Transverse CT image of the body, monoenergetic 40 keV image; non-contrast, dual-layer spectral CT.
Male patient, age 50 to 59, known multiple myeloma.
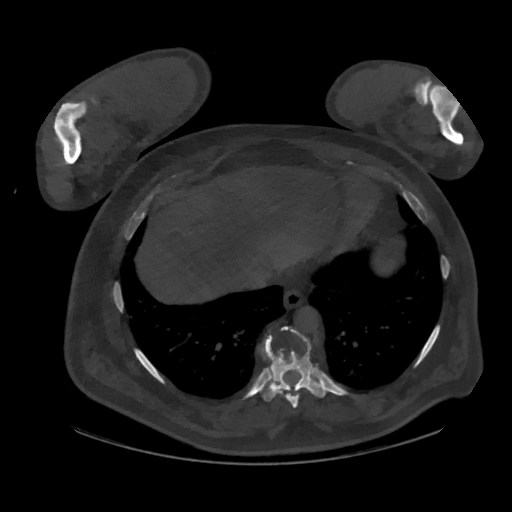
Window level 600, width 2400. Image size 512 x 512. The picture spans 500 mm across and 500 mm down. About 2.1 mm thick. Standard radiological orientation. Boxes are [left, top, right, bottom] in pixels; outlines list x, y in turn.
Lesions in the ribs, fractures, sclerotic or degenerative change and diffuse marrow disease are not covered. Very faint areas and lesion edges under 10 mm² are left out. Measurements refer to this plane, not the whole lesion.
The slice lies in the thoracic spine.
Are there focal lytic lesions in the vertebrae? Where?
3.6 x 2.8 cm lytic lesion, outline [284, 330, 289, 330, 305, 342, 306, 351, 300, 359, 297, 358, 299, 356, 298, 354, 292, 349, 289, 353, 288, 359, 286, 360, 284, 358, 282, 348, 276, 351, 277, 355, 273, 352, 271, 347, 273, 336, 279, 331]. 0.5 x 0.3 cm lytic lesion, at [276, 381, 279, 384].
Summary: two lytic lesions. The largest measures 3.6 x 2.8 cm.